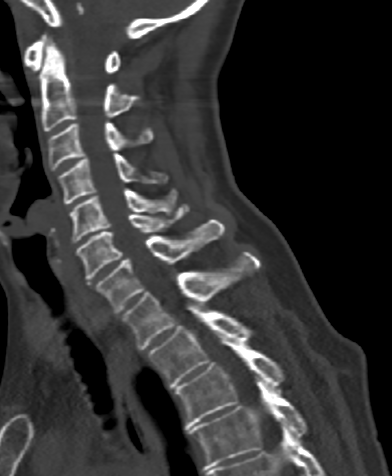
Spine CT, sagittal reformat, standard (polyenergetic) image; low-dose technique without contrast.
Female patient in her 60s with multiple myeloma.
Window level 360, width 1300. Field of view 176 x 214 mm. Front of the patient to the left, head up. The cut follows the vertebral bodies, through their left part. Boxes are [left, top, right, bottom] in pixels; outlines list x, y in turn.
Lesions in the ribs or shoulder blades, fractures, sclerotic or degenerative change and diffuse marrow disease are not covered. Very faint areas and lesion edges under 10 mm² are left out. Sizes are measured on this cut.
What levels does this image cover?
Levels shown: C1 to T5.
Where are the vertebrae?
C1: [23, 35, 119, 72]
C2: [39, 42, 138, 130]
C3: [49, 122, 152, 169]
C4: [59, 155, 167, 204]
C5: [70, 189, 176, 240]
C6: [77, 205, 188, 281]
C7: [96, 219, 223, 312]
T1: [122, 253, 260, 349]
T2: [148, 309, 249, 386]
T3: [175, 341, 282, 427]
T4: [192, 381, 306, 468]
T5: [208, 428, 325, 475]
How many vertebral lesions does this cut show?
Seven focal lytic lesions.
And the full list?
Focal lytic lesion, 5 mm, at [47, 87, 52, 97].
Focal lytic lesion, 6 mm, at [79, 213, 84, 225].
Focal lytic lesion, 8 mm, at [118, 269, 134, 277].
Focal lytic lesion, 5 mm, at [135, 308, 145, 316].
Focal lytic lesion, 4 mm, at [170, 355, 178, 362].
Focal lytic lesion, 7 mm, at [211, 444, 221, 459].
Focal lytic lesion, partly visible, at [218, 470, 230, 475].